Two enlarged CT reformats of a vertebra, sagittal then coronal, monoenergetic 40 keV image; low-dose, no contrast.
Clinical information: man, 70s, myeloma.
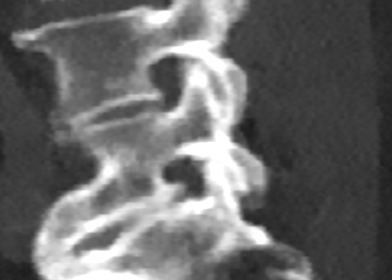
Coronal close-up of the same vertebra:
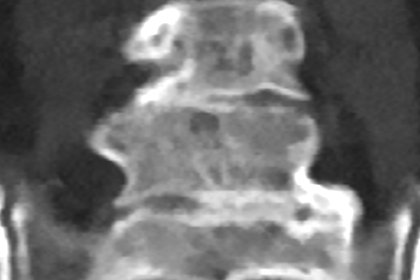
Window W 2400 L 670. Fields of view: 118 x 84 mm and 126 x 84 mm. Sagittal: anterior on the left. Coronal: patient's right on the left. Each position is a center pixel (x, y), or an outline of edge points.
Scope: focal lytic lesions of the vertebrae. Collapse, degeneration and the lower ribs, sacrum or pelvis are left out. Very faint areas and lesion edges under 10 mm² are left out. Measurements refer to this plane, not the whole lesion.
The pictures show the lumbar spine.
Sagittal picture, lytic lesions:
| Finding | Size | Location |
|---|---|---|
| focal lytic lesion | 6 mm | center (140, 184) |
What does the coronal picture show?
| Finding | Size | Location |
|---|---|---|
| focal lytic lesion | 8 mm | center (220, 54) |
| focal lytic lesion | 9 mm | center (204, 123) |
| focal lytic lesion | 6 mm | center (278, 179) |
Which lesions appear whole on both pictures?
The lesion at center (140, 184) (sagittal) is the one at center (278, 179) (coronal): 5 mm front to back, 6 mm side to side, 4 mm tall.